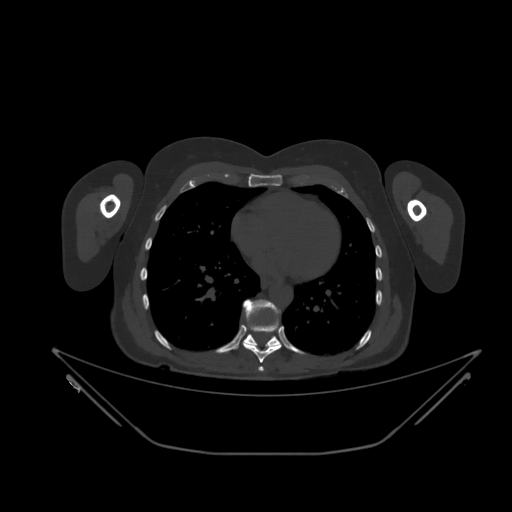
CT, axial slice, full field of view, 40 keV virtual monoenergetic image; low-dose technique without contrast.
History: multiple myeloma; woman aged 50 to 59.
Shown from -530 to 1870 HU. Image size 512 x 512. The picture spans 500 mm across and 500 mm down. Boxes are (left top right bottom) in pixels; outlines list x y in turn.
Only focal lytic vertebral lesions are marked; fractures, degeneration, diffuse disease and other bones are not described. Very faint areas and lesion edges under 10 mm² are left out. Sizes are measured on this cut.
Thoracic spine.
Findings:
No lytic lesion was outlined on this cut.